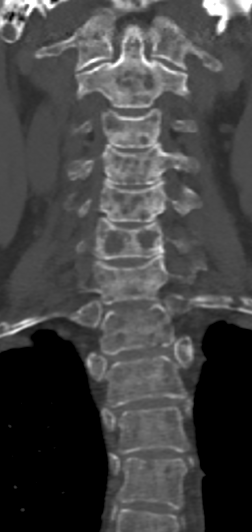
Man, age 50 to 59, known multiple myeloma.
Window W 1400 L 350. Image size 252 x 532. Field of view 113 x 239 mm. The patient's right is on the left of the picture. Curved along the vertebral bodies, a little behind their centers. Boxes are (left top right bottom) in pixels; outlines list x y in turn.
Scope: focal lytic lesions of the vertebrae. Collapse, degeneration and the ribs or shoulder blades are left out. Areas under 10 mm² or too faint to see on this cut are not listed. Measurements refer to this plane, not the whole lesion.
Coronal reconstruction of a spine CT, standard (polyenergetic) image; non-contrast, dual-layer spectral CT.
The image shows C1 to T5.
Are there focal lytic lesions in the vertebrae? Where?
- Lytic lesion, 7 x 4 mm, seen as 2 separate areas, of which the first was measured, (144 75 152 89) and (122 80 134 90).
- Lytic lesion, 5 x 3 mm, at (107 121 117 127).
- Lytic lesion, 10 x 8 mm, seen as 2 separate areas, of which the first was measured, (105 232 123 252) and (138 231 156 247).
- Lytic lesion, 15 x 6 mm, at (164 362 180 392).
- Lytic lesion, 11 x 6 mm, at (118 430 140 448).
- Lytic lesion, 7 x 5 mm, at (166 412 176 425).